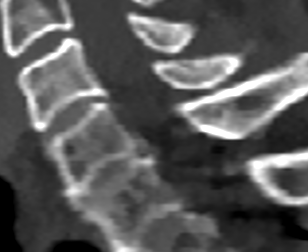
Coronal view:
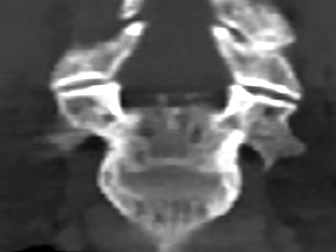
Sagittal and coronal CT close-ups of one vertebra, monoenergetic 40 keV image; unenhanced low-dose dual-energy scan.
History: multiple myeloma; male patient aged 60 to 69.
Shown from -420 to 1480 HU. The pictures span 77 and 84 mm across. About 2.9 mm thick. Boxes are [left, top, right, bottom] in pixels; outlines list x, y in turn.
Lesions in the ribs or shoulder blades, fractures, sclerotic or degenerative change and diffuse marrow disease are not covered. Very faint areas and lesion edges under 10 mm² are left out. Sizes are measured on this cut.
Cervical and thoracic spine.
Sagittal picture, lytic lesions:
- Osteolytic lesion, partly visible, at [40, 0, 64, 22].
- Osteolytic lesion, 4 mm, at [102, 139, 116, 152].
- Osteolytic lesion, 7 mm, at [121, 195, 139, 222].
- Osteolytic lesion, partly visible, at [172, 233, 194, 251].
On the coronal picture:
- Osteolytic lesion, 6 mm, at [152, 143, 174, 157].
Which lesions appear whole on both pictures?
The lesion at [102, 139, 116, 152] (sagittal) is the one at [152, 143, 174, 157] (coronal): 4 mm front to back, 6 mm side to side, 4 mm tall.